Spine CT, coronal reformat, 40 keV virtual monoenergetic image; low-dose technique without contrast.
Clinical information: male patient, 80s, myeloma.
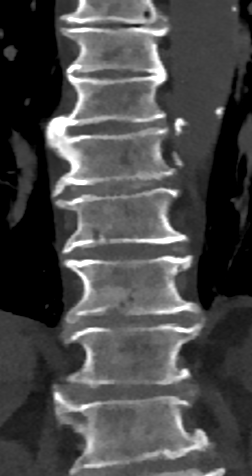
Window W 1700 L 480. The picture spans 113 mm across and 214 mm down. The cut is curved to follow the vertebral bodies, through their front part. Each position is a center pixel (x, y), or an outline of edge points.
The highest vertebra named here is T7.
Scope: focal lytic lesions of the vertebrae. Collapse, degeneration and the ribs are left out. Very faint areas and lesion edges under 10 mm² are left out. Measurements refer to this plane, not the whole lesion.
The image shows T7 to L3.
Findings:
[{"label": "focal lytic lesion", "size": "7 mm", "location": "center (125, 156)"},
{"label": "focal lytic lesion", "size": "6 mm", "location": "center (95, 234)"},
{"label": "focal lytic lesion", "size": "8 mm", "location": "center (78, 417)"}]